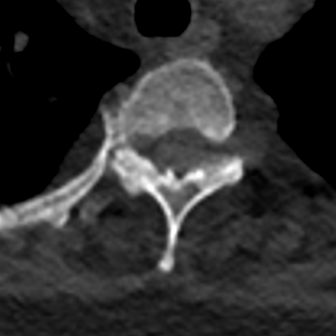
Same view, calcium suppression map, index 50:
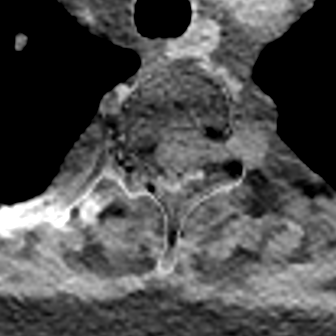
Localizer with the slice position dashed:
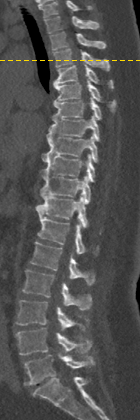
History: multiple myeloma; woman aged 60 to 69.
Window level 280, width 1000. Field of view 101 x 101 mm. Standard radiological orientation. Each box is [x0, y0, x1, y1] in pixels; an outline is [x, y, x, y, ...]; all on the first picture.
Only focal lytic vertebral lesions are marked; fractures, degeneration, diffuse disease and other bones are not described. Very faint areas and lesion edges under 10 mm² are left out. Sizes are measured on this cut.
First image: transverse CT image centered on the spine, conventional image; unenhanced low-dose dual-energy scan.
The slice cuts parts of T3 and T4.
The vertebra's cross-section is at [112, 59, 244, 269].
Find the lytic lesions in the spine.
No lytic lesion is recorded on this cut.